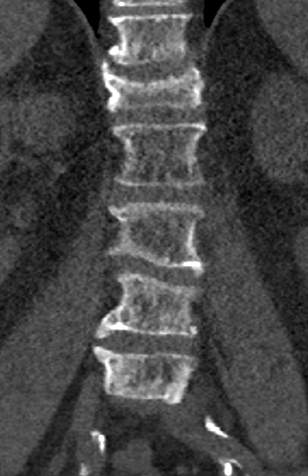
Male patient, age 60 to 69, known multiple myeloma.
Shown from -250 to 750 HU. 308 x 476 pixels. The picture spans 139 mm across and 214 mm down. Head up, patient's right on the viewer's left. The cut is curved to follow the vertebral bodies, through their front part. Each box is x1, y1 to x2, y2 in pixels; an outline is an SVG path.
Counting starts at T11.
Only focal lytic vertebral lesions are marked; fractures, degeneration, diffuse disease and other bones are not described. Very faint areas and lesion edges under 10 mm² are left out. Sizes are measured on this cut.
Coronal reconstruction of a spine CT, conventional reconstruction; non-contrast, dual-layer spectral CT.
Levels shown: T11 to L5.
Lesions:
Focal lytic lesion, 25 x 17 mm, outline M154 216L166 222L174 232L182 224L180 230L182 239L179 241L180 249L178 251L179 257H169L168 252L170 247L167 241L161 248L160 254L145 246L143 240L138 242L142 235V229L138 228V221L143 223L145 232L153 223Z. Focal lytic lesion, 16 x 8 mm, outline M138 294L141 295L143 301L145 296L147 302L149 301V298H152L150 301L149 327V318L145 317L141 322L140 306L138 304L134 305V296Z. Focal lytic lesion, 16 x 13 mm, outline M159 354L169 362L174 363L171 366L172 379L163 386L160 385L162 380L158 375L151 382L145 378L147 374V369L144 364L145 359L156 358Z.
Summary: three focal lytic lesions. Largest: 25 x 17 mm.